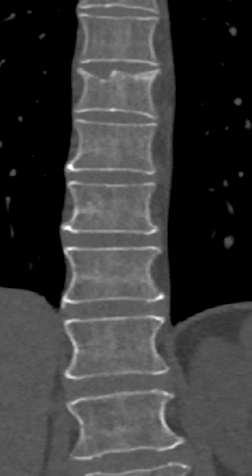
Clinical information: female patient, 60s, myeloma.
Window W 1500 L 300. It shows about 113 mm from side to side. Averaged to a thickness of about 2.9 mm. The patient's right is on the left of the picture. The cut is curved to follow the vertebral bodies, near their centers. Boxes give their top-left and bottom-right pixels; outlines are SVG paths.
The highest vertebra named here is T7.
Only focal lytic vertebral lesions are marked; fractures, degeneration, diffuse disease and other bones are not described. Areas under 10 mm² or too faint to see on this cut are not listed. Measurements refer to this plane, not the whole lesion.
Coronal reconstruction of a spine CT, standard (polyenergetic) image; unenhanced low-dose dual-energy scan.
The image shows T7 to L3.
Lesions:
Osteolytic lesion, 6 by 5 mm, at x1=100 y1=188 x2=110 y2=198. Osteolytic lesion, 5 by 2 mm, at x1=75 y1=285 x2=80 y2=295. Osteolytic lesion, 10 by 6 mm, at x1=72 y1=324 x2=88 y2=342.
In all, three osteolytic lesions on this image. The largest measures 10 by 6 mm.